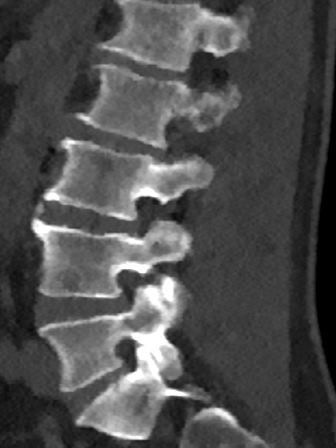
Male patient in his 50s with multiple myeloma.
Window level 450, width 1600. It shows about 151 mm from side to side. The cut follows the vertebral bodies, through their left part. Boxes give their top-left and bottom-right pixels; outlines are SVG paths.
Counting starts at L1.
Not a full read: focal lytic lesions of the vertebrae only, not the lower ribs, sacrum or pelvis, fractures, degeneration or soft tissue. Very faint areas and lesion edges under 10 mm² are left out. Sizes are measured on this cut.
Spine CT, sagittal reformat, monoenergetic 40 keV image; unenhanced low-dose dual-energy scan.
The image shows L1 to L5.
Vertebrae:
L1: x1=100 y1=0 x2=247 y2=70
L2: x1=79 y1=65 x2=238 y2=147
L3: x1=44 y1=140 x2=212 y2=220
L4: x1=33 y1=218 x2=190 y2=315
L5: x1=38 y1=285 x2=182 y2=391
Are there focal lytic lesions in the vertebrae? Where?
Osteolytic lesion, 12 x 9 mm, outline M95 153L98 156L112 161V170L105 171L102 178L100 177L98 166L92 163L89 158Z.
Summary: one osteolytic lesion.